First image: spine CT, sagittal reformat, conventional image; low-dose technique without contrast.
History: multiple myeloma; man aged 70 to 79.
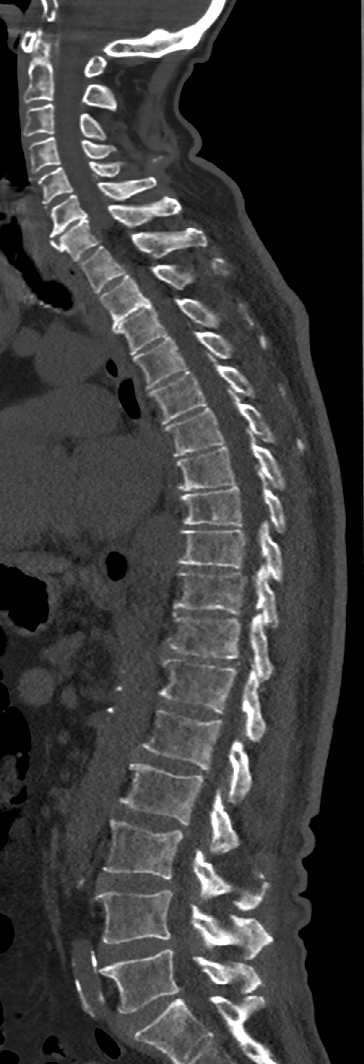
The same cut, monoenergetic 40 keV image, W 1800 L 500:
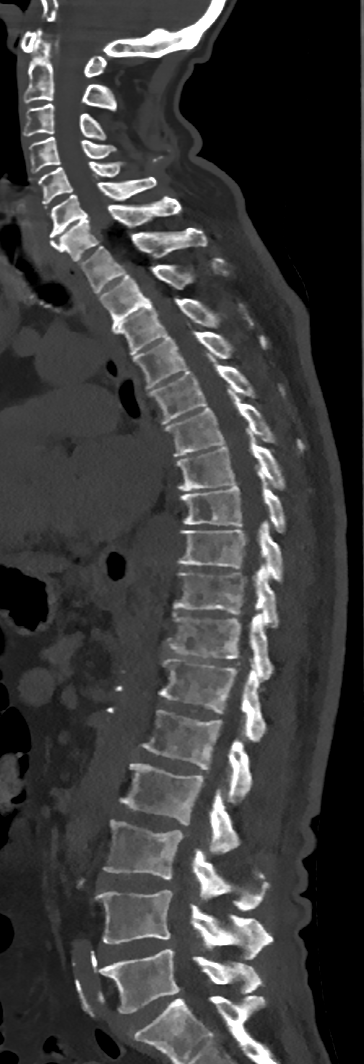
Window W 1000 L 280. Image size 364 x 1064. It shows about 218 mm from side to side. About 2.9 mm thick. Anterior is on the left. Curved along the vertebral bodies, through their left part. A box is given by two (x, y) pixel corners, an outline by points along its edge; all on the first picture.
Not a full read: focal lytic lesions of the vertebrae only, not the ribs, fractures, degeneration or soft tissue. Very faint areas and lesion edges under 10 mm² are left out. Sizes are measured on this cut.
Vertebrae in view: C1 to L5.
Vertebrae:
C1: (21, 31)-(106, 77); C2: (24, 40)-(116, 109); C3: (23, 103)-(104, 139); C4: (29, 137)-(114, 171); C5: (39, 162)-(122, 203); C6: (50, 177)-(155, 236); C7: (50, 197)-(181, 260); T1: (81, 229)-(207, 293); T2: (101, 259)-(226, 328); T3: (114, 299)-(248, 354); T4: (133, 332)-(262, 388); T5: (149, 364)-(254, 423); T6: (166, 396)-(272, 456); T7: (177, 431)-(283, 489); T8: (182, 472)-(285, 532); T9: (179, 523)-(282, 580); T10: (174, 567)-(278, 627); T11: (167, 614)-(272, 680); T12: (160, 659)-(266, 740); L1: (143, 711)-(251, 803); L2: (120, 765)-(238, 853); L3: (104, 820)-(263, 910); L4: (96, 890)-(272, 957); L5: (99, 949)-(261, 1013)
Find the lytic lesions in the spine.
1.0 x 0.6 cm lytic lesion, at (32, 66)-(42, 81). 1.3 x 0.9 cm lytic lesion, at (27, 111)-(41, 131). 1.3 x 0.5 cm lytic lesion, at (32, 146)-(42, 166). Lytic lesion, 0.8 x 0.3 cm, at (42, 176)-(52, 185). 0.7 x 0.5 cm lytic lesion, at (57, 211)-(64, 221). 1.2 x 0.8 cm lytic lesion, at (141, 355)-(155, 374). 0.7 x 0.5 cm lytic lesion, at (167, 403)-(176, 414). Lytic lesion, 0.7 x 0.3 cm, at (197, 466)-(201, 477). Lytic lesion, 1.5 x 1.2 cm, outline (200, 497) (207, 501) (209, 508) (212, 510) (210, 519) (204, 519) (201, 517) (197, 519) (194, 518) (195, 515) (200, 511) (198, 508) (193, 507) (194, 501) (195, 499). 0.6 x 0.5 cm lytic lesion, at (211, 580)-(218, 588). 0.5 x 0.3 cm lytic lesion, at (231, 578)-(238, 583). 0.8 x 0.6 cm lytic lesion, at (185, 637)-(194, 648). 0.6 x 0.3 cm lytic lesion, at (195, 625)-(203, 631). 1.1 x 0.7 cm lytic lesion, at (175, 663)-(190, 678). 1.3 x 0.7 cm lytic lesion, seen as 2 separate areas, of which the first was measured, (154, 729)-(166, 749) and (162, 716)-(178, 730).
Total: 15 lytic lesions. The largest measures 1.5 x 1.2 cm.